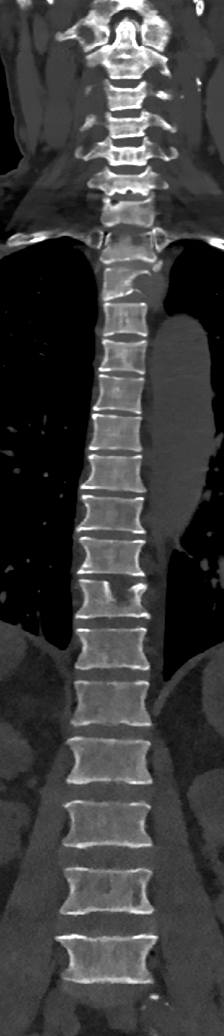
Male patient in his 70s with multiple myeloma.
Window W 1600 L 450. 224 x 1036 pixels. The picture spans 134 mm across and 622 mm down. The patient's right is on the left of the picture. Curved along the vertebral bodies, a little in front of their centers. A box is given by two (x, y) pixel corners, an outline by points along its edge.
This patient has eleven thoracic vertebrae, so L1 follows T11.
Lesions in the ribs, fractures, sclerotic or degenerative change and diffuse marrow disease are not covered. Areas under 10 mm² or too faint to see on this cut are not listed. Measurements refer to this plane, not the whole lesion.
Coronal CT reformat of the spine, 40 keV virtual monoenergetic image; low-dose, no contrast.
Levels shown: C1 to L5.
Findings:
[{"label": "lytic lesion", "size": "12 x 8 mm", "location": "(78, 26)-(94, 42)"},
{"label": "lytic lesion", "size": "7 x 3 mm", "location": "(112, 58)-(123, 63)"},
{"label": "lytic lesion", "size": "5 x 3 mm", "location": "(111, 235)-(116, 242)"},
{"label": "lytic lesion", "size": "8 x 6 mm", "location": "(131, 235)-(141, 244)"},
{"label": "lytic lesion", "size": "11 x 9 mm", "location": "(132, 274)-(148, 291)"},
{"label": "lytic lesion", "size": "13 x 5 mm", "location": "(133, 885)-(141, 905)"}]